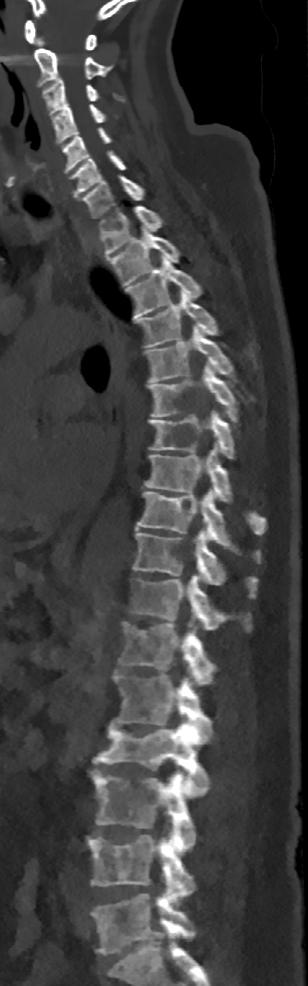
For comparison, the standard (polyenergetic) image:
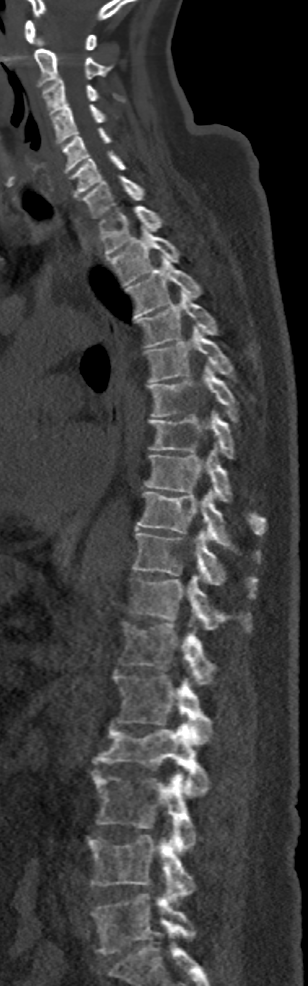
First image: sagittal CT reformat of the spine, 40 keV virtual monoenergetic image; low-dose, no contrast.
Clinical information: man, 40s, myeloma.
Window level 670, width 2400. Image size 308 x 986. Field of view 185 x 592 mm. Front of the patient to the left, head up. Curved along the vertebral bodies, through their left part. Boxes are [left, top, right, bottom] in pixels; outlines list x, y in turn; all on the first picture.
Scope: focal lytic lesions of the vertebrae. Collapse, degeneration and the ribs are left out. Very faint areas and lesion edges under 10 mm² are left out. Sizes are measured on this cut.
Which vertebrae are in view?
Vertebrae in view: C1 to L5.
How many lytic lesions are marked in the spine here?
17 osteolytic lesions.
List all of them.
5 x 5 mm osteolytic lesion, at [114, 222, 121, 229].
9 x 6 mm osteolytic lesion, at [151, 322, 164, 331].
12 x 8 mm osteolytic lesion, at [163, 354, 177, 368].
17 x 11 mm osteolytic lesion, at [172, 387, 193, 412].
21 x 14 mm osteolytic lesion, at [164, 424, 195, 447].
7 x 5 mm osteolytic lesion, at [185, 471, 192, 480].
7 x 5 mm osteolytic lesion, at [183, 499, 190, 509].
8 x 5 mm osteolytic lesion, at [139, 555, 147, 566].
6 x 3 mm osteolytic lesion, at [148, 537, 152, 546].
13 x 10 mm osteolytic lesion, at [169, 540, 185, 560].
10 x 7 mm osteolytic lesion, at [129, 579, 141, 593].
7 x 4 mm osteolytic lesion, at [142, 654, 152, 660].
9 x 6 mm osteolytic lesion, at [138, 708, 149, 719].
6 x 3 mm osteolytic lesion, at [128, 745, 136, 750].
32 x 24 mm osteolytic lesion, outline [131, 780, 142, 784, 146, 793, 154, 795, 156, 799, 150, 801, 146, 798, 126, 800, 128, 816, 118, 819, 111, 807, 112, 803, 110, 802, 109, 790, 106, 785, 109, 781, 114, 781, 115, 783, 122, 784, 119, 787, 120, 790, 131, 790].
16 x 7 mm osteolytic lesion, in 2 parts (size of the first), [100, 849, 114, 872] and [109, 874, 116, 881].
14 x 8 mm osteolytic lesion, at [115, 905, 129, 924].